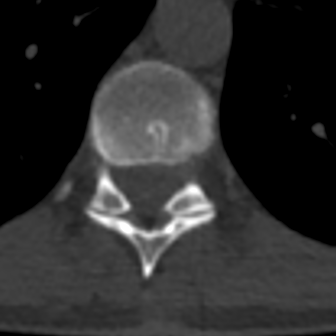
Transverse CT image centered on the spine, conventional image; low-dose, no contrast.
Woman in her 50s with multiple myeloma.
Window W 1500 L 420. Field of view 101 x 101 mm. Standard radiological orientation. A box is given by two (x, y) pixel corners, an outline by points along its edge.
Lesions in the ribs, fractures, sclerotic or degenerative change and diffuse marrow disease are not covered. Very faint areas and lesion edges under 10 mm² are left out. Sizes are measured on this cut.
The slice lies in the thoracic spine.
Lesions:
No lytic lesion is recorded on this cut.